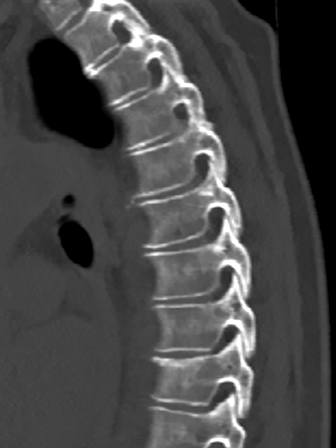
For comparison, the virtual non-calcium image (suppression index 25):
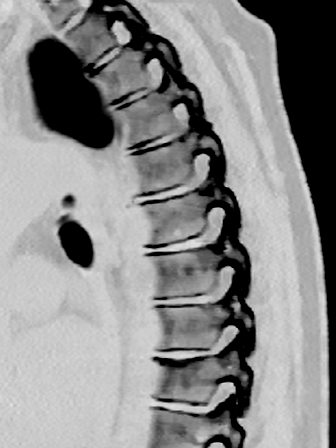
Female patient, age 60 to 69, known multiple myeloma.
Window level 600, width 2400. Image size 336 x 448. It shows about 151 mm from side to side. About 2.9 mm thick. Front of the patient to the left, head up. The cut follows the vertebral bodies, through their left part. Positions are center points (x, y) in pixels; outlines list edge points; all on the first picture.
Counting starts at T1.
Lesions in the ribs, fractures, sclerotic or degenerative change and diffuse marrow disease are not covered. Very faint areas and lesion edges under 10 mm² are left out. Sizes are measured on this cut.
First image: spine CT, sagittal reformat, 40 keV virtual monoenergetic image; low-dose, no contrast.
Levels shown: T1 to T10.
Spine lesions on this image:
[{"label": "focal osteolytic lesion", "size": "9 by 8 mm", "location": "center (205, 281)"},
{"label": "focal osteolytic lesion", "size": "7 by 5 mm", "location": "center (202, 435)"}]